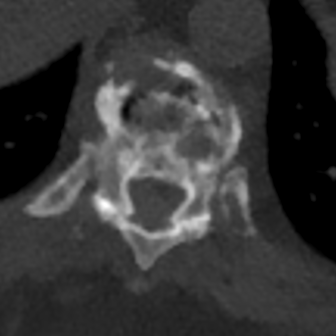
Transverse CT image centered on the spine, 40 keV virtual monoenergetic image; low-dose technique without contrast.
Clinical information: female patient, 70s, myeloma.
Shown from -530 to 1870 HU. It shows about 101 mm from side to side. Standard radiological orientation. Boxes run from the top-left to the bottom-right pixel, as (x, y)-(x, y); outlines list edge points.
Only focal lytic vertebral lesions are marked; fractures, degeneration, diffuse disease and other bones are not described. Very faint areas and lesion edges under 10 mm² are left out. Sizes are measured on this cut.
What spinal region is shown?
Thoracic spine.
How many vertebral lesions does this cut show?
Two focal lytic lesions.
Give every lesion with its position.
- 20 x 9 mm focal lytic lesion, at (114, 61)-(178, 91).
- 16 x 8 mm focal lytic lesion, at (130, 103)-(184, 129).